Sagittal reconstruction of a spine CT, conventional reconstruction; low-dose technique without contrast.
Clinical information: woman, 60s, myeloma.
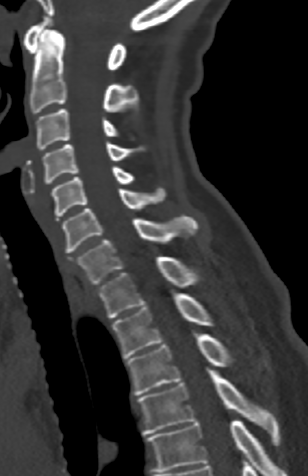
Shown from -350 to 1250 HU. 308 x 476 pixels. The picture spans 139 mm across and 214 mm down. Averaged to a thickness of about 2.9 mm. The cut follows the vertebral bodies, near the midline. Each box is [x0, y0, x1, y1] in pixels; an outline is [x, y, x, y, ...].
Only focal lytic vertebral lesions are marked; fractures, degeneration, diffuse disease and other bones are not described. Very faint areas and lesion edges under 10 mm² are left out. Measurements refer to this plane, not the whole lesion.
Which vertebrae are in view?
Vertebrae in view: C1 to T6.
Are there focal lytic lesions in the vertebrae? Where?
No lytic lesion was outlined on this cut.